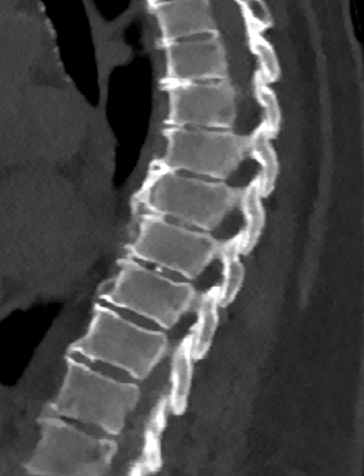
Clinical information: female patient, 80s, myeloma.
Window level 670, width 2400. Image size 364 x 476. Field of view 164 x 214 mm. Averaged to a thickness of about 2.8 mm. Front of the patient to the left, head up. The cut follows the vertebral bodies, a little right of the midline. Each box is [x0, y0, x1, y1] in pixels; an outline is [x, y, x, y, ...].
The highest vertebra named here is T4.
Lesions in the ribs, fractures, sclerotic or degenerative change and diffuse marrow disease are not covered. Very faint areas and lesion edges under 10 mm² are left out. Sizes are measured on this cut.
Sagittal CT reformat of the spine, 40 keV virtual monoenergetic image; low-dose, no contrast.
Levels shown: T4 to L1.
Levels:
T4: [148, 0, 271, 41]
T5: [161, 17, 280, 82]
T6: [163, 69, 281, 137]
T7: [150, 119, 277, 196]
T8: [132, 169, 263, 253]
T9: [126, 215, 242, 307]
T10: [100, 259, 218, 359]
T11: [68, 304, 193, 414]
T12: [49, 357, 168, 471]
L1: [25, 418, 143, 475]
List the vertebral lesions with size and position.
Osteolytic lesion, partly visible, at [252, 0, 263, 16].
Osteolytic lesion, 0.5 x 0.4 cm, at [219, 107, 229, 116].